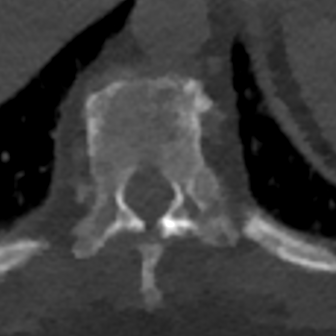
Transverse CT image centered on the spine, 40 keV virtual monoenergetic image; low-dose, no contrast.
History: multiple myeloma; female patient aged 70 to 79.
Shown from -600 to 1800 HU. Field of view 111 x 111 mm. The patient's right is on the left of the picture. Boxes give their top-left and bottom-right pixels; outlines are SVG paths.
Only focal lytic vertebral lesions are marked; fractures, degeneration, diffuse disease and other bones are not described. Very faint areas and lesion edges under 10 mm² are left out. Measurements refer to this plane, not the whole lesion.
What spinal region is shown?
Region: thoracic spine.
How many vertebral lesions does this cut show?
One focal osteolytic lesion.
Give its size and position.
- 6 x 3 mm focal osteolytic lesion, at x1=184 y1=198 x2=197 y2=216.